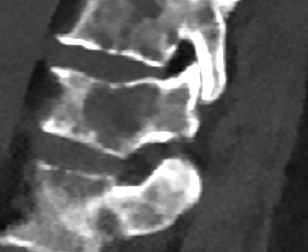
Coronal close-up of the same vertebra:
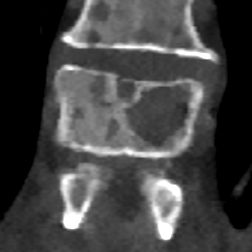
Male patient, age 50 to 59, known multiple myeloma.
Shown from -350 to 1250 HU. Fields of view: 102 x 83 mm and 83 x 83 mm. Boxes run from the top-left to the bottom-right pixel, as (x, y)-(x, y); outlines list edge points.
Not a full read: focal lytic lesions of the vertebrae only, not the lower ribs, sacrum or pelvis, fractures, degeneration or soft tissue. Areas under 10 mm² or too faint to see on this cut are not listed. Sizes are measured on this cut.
Sagittal and coronal CT close-ups of one vertebra, monoenergetic 40 keV image; non-contrast, dual-layer spectral CT.
The pictures show the thoracic and lumbar spine.
Centered on T12. Also in view: T11 and L1.
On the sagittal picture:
0.7 x 0.4 cm lytic lesion, at (94, 32)-(112, 47). Lytic lesion, partly shown, at (129, 0)-(159, 22). Lytic lesion, 2.6 x 2.0 cm, outline (104, 85) (108, 85) (108, 93) (137, 85) (151, 85) (156, 89) (156, 99) (151, 103) (154, 110) (136, 116) (139, 127) (132, 134) (116, 136) (120, 147) (105, 147) (98, 140) (98, 131) (85, 125) (83, 102).
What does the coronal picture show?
0.5 x 0.3 cm lytic lesion, at (88, 32)-(100, 42). Lytic lesion, 0.6 x 0.4 cm, at (96, 2)-(107, 20). Lytic lesion, 0.7 x 0.4 cm, at (135, 30)-(155, 42). Lytic lesion, 1.1 x 0.6 cm, in 2 parts (size of the first), (90, 74)-(109, 105) and (108, 118)-(117, 135). 2.3 x 1.8 cm lytic lesion, in 2 parts (size of the first), outline (162, 86) (177, 86) (189, 92) (189, 96) (183, 98) (187, 103) (187, 115) (184, 126) (175, 131) (170, 142) (152, 145) (135, 134) (135, 127) (129, 123) (126, 109) (132, 107) (145, 92) and (117, 81)-(133, 96).
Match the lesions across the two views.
Sagittal (94, 32)-(112, 47) matches coronal (135, 30)-(155, 42); AP 6 mm, transverse 7 mm, craniocaudal 5 mm.